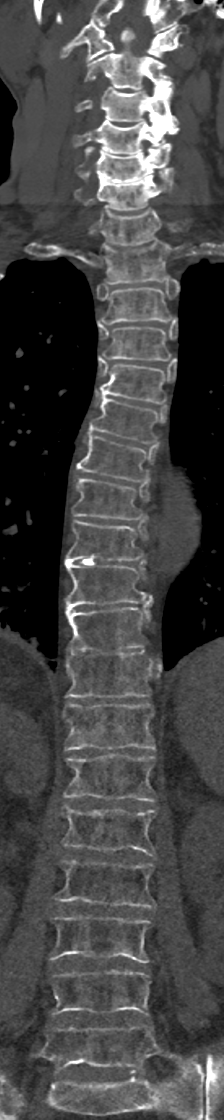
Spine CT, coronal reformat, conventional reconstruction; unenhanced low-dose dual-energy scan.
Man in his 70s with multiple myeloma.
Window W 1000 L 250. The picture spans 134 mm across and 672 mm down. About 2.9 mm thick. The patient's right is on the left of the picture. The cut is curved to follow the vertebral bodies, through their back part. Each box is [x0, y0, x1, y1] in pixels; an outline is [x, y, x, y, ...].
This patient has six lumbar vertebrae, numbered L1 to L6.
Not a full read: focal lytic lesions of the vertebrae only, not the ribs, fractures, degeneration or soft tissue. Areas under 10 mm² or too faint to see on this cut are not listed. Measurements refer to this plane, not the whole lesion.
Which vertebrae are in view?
Vertebrae in view: C1 to L6.
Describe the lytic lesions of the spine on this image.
6 by 3 mm focal osteolytic lesion, at [104, 212, 109, 221].
8 by 3 mm focal osteolytic lesion, in 2 parts (size of the first), [112, 224, 117, 236] and [127, 232, 130, 240].
11 by 7 mm focal osteolytic lesion, at [146, 245, 160, 258].
5 by 3 mm focal osteolytic lesion, at [113, 297, 117, 304].
9 by 6 mm focal osteolytic lesion, at [84, 488, 94, 500].
8 by 6 mm focal osteolytic lesion, in 2 parts (size of the first), [83, 574, 93, 584] and [86, 618, 94, 629].
11 by 9 mm focal osteolytic lesion, at [79, 662, 96, 677].
16 by 7 mm focal osteolytic lesion, at [102, 671, 114, 694].
6 by 4 mm focal osteolytic lesion, at [66, 708, 73, 715].
7 by 6 mm focal osteolytic lesion, at [82, 762, 92, 771].
10 by 4 mm focal osteolytic lesion, at [127, 781, 140, 791].
13 by 10 mm focal osteolytic lesion, at [79, 816, 96, 833].
8 by 4 mm focal osteolytic lesion, at [130, 821, 143, 827].
14 by 12 mm focal osteolytic lesion, at [123, 870, 143, 890].
20 by 12 mm focal osteolytic lesion, in 3 parts (size of the first), [91, 921, 110, 952], [58, 928, 73, 951] and [128, 926, 141, 941].
16 by 10 mm focal osteolytic lesion, at [59, 978, 78, 1002].
19 by 13 mm focal osteolytic lesion, at [92, 980, 113, 1010].
9 by 5 mm focal osteolytic lesion, at [128, 987, 135, 1001].
7 by 5 mm focal osteolytic lesion, at [56, 1032, 64, 1041].
12 by 9 mm focal osteolytic lesion, at [94, 1042, 108, 1060].
13 by 7 mm focal osteolytic lesion, at [128, 1031, 143, 1050].